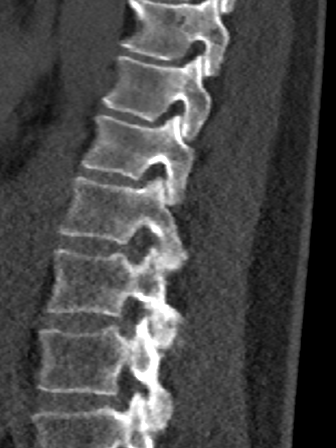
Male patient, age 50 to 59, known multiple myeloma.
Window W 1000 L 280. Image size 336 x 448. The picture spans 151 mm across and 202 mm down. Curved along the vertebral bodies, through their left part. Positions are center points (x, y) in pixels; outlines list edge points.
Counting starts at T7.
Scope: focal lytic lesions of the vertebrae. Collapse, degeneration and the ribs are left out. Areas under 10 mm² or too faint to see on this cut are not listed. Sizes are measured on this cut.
Sagittal CT reformat of the spine, conventional reconstruction; low-dose, no contrast.
Vertebrae in view: T7 to L2.
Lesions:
| Finding | Size | Location |
|---|---|---|
| focal osteolytic lesion | 6 x 5 mm | center (168, 15) |